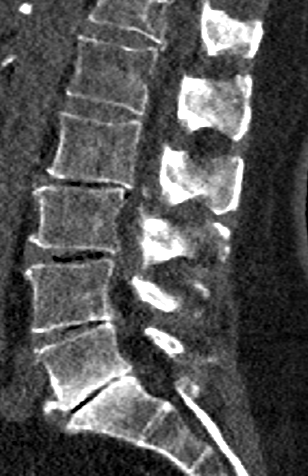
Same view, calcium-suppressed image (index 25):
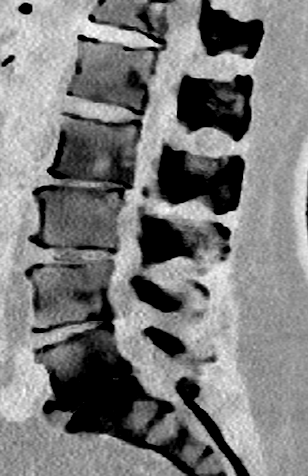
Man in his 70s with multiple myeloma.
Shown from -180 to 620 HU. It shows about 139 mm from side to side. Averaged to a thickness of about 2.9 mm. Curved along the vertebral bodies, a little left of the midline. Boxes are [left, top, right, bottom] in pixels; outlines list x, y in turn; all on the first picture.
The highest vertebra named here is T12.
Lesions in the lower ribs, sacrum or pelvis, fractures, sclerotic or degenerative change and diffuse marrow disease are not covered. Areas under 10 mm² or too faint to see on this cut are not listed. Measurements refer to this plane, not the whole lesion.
Top picture: sagittal reconstruction of a spine CT, conventional reconstruction; low-dose technique without contrast.
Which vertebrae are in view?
Vertebrae in view: T12 to L5.
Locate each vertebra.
T12: [89, 0, 263, 57]; L1: [67, 36, 252, 139]; L2: [47, 113, 244, 214]; L3: [30, 186, 229, 261]; L4: [26, 260, 174, 331]; L5: [35, 325, 182, 410]
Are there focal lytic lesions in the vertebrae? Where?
No focal lytic lesion is marked on this image.